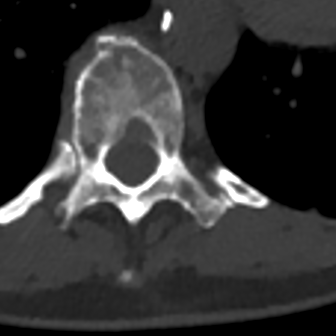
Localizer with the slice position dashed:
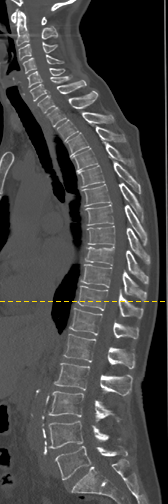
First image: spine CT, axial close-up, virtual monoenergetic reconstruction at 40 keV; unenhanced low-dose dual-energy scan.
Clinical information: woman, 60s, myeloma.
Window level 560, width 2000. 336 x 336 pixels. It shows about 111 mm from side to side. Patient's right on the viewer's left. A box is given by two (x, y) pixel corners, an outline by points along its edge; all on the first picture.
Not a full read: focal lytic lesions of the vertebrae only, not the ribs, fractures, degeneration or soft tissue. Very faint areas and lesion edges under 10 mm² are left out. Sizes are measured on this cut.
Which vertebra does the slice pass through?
The slice passes through T11.
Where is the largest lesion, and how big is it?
Osteolytic lesion, 1.7 x 0.7 cm, outline (115, 48) (135, 48) (139, 52) (139, 58) (130, 59) (124, 54) (121, 58) (121, 70) (118, 71) (111, 66) (105, 77) (96, 76) (94, 74) (96, 67) (100, 63) (107, 62) (113, 56).
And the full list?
- Osteolytic lesion, 1.7 x 0.7 cm, outline (115, 48) (135, 48) (139, 52) (139, 58) (130, 59) (124, 54) (121, 58) (121, 70) (118, 71) (111, 66) (105, 77) (96, 76) (94, 74) (96, 67) (100, 63) (107, 62) (113, 56).
- Osteolytic lesion, 1.0 x 0.7 cm, at (125, 119)-(154, 139).